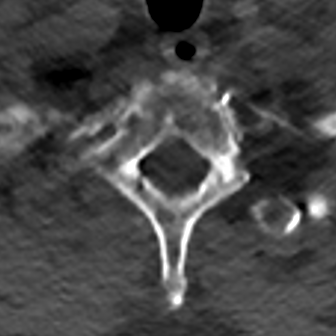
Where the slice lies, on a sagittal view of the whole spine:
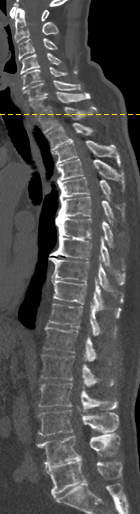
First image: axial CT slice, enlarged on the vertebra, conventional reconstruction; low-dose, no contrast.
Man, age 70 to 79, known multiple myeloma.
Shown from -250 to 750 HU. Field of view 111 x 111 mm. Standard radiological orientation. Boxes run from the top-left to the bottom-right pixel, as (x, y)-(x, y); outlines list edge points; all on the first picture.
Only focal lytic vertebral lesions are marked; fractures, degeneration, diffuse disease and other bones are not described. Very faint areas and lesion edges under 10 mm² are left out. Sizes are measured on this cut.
Levels in the slice: C7, T1 and T2.
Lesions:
Osteolytic lesion, 5 x 3 mm, at (128, 117)-(139, 128). 8 x 5 mm osteolytic lesion, in 3 parts (size of the first), (175, 115)-(198, 131), (208, 112)-(221, 134) and (154, 112)-(162, 130).
In all, two osteolytic lesions on this image. The largest measures 8 x 5 mm.